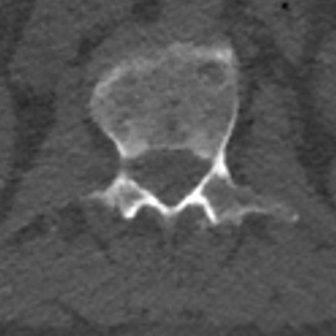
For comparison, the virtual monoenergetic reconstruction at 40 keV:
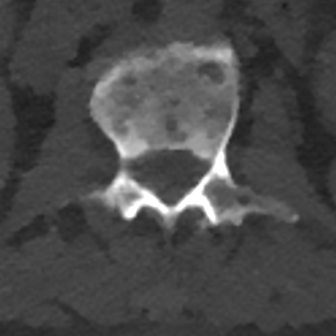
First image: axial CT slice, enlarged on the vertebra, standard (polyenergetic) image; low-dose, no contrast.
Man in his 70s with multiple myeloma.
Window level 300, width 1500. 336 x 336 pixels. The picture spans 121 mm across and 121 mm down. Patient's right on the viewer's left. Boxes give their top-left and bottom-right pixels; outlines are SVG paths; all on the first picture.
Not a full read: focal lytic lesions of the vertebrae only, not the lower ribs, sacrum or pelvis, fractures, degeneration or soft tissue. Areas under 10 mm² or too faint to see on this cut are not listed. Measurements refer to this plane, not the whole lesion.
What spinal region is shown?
Region: lumbar spine.
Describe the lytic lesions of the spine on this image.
10 x 6 mm osteolytic lesion, at x1=196 y1=63 x2=222 y2=81.